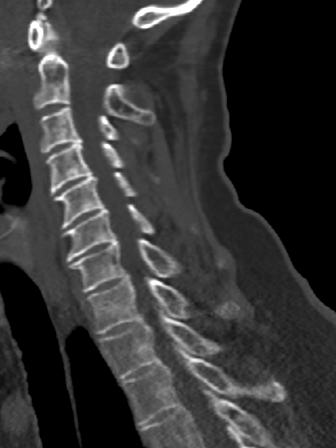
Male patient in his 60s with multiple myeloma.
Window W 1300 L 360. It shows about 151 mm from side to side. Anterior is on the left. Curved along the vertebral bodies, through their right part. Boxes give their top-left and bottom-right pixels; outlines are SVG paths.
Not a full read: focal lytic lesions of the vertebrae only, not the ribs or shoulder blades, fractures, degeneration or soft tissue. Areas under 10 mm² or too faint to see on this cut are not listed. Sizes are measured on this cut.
Sagittal reconstruction of a spine CT, conventional reconstruction; unenhanced low-dose dual-energy scan.
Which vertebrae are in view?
Vertebrae in view: C1 to T5.
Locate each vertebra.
C1: x1=28 y1=14 x2=128 y2=68; C2: x1=35 y1=34 x2=155 y2=124; C3: x1=41 y1=107 x2=115 y2=152; C4: x1=47 y1=141 x2=155 y2=193; C5: x1=56 y1=173 x2=134 y2=226; C6: x1=65 y1=204 x2=153 y2=260; C7: x1=70 y1=240 x2=178 y2=291; T1: x1=87 y1=275 x2=238 y2=333; T2: x1=100 y1=312 x2=216 y2=377; T3: x1=121 y1=348 x2=285 y2=424; T4: x1=142 y1=392 x2=270 y2=447; T5: x1=228 y1=427 x2=253 y2=447
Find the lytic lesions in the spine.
- 9 by 6 mm osteolytic lesion, at x1=45 y1=67 x2=63 y2=80.